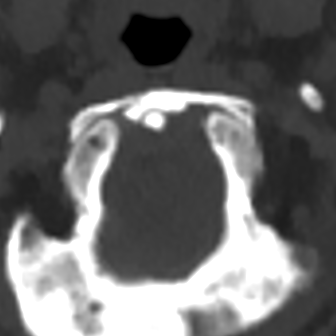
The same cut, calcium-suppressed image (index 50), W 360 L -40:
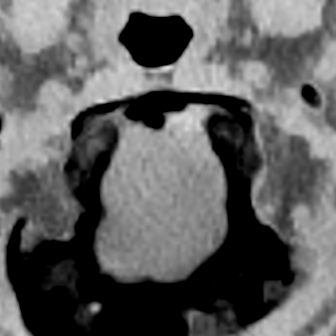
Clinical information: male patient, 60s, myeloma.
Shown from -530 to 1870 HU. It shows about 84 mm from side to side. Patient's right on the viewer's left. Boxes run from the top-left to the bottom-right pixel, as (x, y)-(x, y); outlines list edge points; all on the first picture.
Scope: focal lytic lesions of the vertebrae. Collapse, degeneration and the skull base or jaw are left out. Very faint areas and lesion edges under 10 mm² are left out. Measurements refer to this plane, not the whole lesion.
Top picture: axial CT slice, enlarged on the vertebra, 40 keV virtual monoenergetic image; non-contrast, dual-layer spectral CT.
This is C1.
The vertebra's cross-section is at (68, 88)-(254, 136).
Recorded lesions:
No lytic lesion is recorded on this cut.